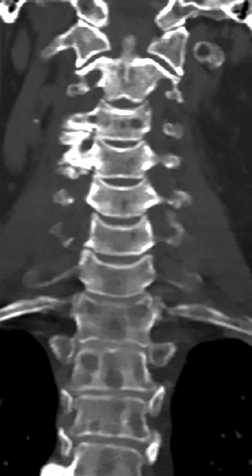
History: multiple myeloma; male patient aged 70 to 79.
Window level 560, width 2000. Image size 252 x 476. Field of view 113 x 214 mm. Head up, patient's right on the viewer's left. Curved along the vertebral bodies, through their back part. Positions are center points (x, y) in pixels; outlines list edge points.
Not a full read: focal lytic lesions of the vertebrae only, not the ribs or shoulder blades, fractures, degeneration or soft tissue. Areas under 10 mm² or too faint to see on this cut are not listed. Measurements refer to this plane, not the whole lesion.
Coronal CT reformat of the spine, 40 keV virtual monoenergetic image; low-dose technique without contrast.
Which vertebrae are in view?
Vertebrae in view: C1 to T4.
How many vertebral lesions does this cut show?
Ten osteolytic lesions.
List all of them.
- 5 mm osteolytic lesion, at center (135, 123).
- 14 mm osteolytic lesion, at center (113, 282).
- 13 mm osteolytic lesion, at center (89, 368).
- 9 mm osteolytic lesion, at center (113, 378).
- 8 mm osteolytic lesion, at center (137, 370).
- 5 mm osteolytic lesion, at center (94, 425).
- 7 mm osteolytic lesion, at center (116, 406).
- 12 mm osteolytic lesion, at center (136, 424).
- 4 mm osteolytic lesion, at center (80, 469).
- Partly shown osteolytic lesion, at center (105, 462).